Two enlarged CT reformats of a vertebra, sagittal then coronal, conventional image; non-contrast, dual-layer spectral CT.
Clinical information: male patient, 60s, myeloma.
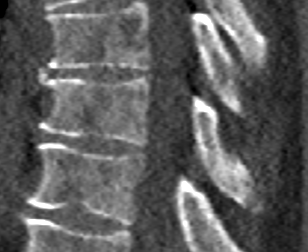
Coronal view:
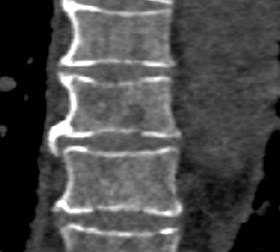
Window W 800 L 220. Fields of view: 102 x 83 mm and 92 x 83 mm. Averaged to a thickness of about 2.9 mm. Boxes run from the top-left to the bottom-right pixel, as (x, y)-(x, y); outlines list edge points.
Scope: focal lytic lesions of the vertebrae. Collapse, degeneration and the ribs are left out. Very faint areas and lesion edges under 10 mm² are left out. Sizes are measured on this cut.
The pictures show the thoracic spine.
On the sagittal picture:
1.2 x 0.8 cm lytic lesion, outline (99, 36) (103, 37) (102, 43) (105, 49) (102, 62) (98, 64) (76, 62) (75, 58) (87, 52) (88, 44) (95, 45).
1.3 x 0.8 cm lytic lesion, outline (108, 14) (123, 14) (138, 18) (138, 27) (131, 39) (134, 43) (132, 45) (128, 45) (119, 26) (121, 18) (108, 16).
1.1 x 0.6 cm lytic lesion, at (79, 107)-(102, 135).
1.0 x 0.9 cm lytic lesion, at (54, 176)-(82, 202).
0.8 x 0.4 cm lytic lesion, at (57, 156)-(80, 167).
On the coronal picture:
- 0.8 x 0.6 cm lytic lesion, at (130, 39)-(148, 61).
- 1.4 x 0.7 cm lytic lesion, in 2 parts (size of the first), (79, 85)-(119, 107) and (93, 107)-(112, 118).
- 1.0 x 0.8 cm lytic lesion, outline (131, 104) (137, 104) (145, 111) (145, 120) (140, 125) (146, 127) (147, 130) (136, 132) (136, 127) (132, 122) (123, 122) (125, 117) (134, 113) (129, 107).
- Partly shown lytic lesion, at (71, 232)-(94, 251).
- Partly shown lytic lesion, at (122, 236)-(137, 251).
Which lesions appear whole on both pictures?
Sagittal (75, 36)-(105, 64) matches coronal (130, 39)-(148, 61); AP 10 mm, transverse 6 mm, craniocaudal 9 mm.
Sagittal (79, 107)-(102, 135) matches coronal (123, 104)-(147, 132); AP 8 mm, transverse 8 mm, craniocaudal 9 mm.